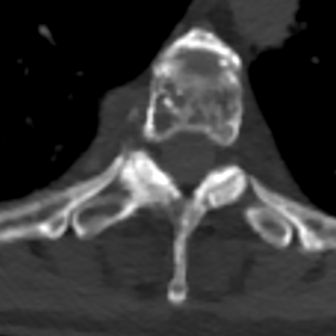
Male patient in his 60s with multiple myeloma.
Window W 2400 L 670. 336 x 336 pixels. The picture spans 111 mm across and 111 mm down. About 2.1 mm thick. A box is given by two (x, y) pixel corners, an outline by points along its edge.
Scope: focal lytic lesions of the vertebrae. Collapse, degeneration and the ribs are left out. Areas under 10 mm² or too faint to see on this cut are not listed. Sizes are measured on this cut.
Axial CT of the spine, zoomed in, 40 keV virtual monoenergetic image; low-dose, no contrast.
Region: thoracic spine.
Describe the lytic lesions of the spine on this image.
| Finding | Size | Location |
|---|---|---|
| focal osteolytic lesion | 12 mm | outline (159, 96) (162, 96) (164, 111) (175, 117) (162, 133) (156, 129) (156, 121) (153, 117) (156, 99) |
| focal osteolytic lesion | 8 mm | (166, 84)-(184, 106) |
| focal osteolytic lesion | 8 mm | (188, 101)-(205, 124) |
| focal osteolytic lesion | 7 mm | (210, 90)-(229, 109) |